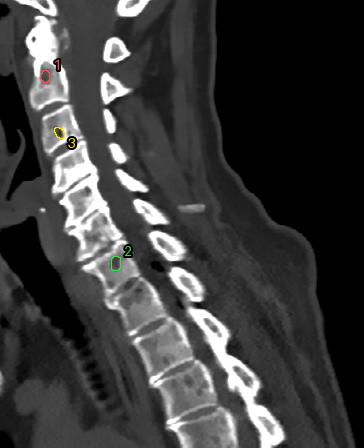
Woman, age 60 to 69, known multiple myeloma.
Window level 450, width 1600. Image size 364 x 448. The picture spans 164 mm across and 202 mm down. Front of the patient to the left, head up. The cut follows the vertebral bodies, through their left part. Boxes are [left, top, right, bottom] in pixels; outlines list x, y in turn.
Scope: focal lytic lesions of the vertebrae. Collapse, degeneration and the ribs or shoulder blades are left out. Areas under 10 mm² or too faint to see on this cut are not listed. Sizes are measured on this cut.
Sagittal CT reformat of the spine, monoenergetic 40 keV image; low-dose, no contrast.
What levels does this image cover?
The image shows C1 to T4.
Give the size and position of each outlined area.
1. 5 x 3 mm lytic lesion, at [41, 71, 48, 81].
2. 6 x 3 mm lytic lesion, at [112, 257, 119, 269].
3. 5 x 3 mm lytic lesion, at [55, 128, 63, 137].